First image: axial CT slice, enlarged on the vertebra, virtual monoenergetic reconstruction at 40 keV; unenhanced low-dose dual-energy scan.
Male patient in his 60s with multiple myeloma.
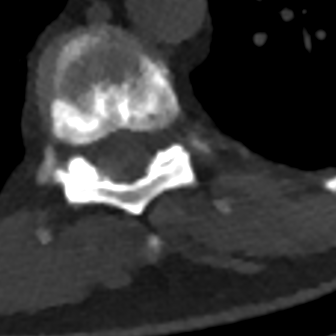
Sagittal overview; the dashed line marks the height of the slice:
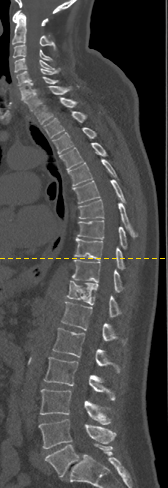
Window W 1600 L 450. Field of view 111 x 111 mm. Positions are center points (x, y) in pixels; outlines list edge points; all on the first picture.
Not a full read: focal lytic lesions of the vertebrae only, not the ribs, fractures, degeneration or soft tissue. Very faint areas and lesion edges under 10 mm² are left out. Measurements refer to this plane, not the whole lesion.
The slice cuts parts of T9 and T10.
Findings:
No lytic lesion is recorded on this cut.